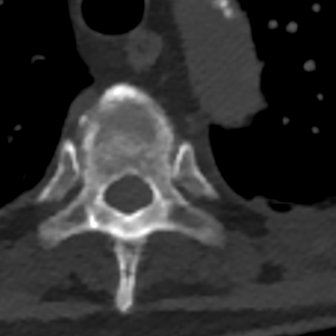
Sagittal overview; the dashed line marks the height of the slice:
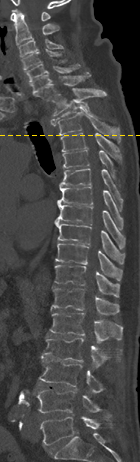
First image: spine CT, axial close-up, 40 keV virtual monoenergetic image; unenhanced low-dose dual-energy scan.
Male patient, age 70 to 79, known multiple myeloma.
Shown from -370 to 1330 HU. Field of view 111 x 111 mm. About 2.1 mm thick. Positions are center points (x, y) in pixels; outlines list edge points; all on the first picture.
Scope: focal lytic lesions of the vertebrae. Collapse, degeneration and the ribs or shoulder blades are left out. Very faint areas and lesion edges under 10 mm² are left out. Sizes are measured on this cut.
Levels in the slice: T3 and T4.
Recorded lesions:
No focal lytic lesion is marked on this image.